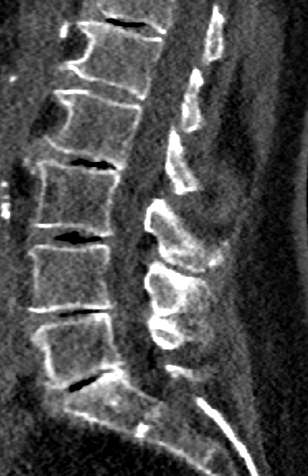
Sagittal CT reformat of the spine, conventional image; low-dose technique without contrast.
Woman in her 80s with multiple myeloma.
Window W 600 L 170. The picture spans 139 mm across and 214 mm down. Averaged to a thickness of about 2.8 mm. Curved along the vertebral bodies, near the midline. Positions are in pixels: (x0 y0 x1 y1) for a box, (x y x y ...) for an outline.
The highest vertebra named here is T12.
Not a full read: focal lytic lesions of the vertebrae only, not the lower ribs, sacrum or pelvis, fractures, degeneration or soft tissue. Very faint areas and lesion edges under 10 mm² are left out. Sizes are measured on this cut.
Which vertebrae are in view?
Vertebrae in view: T12 to L5.
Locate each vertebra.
T12: (97 0 223 62); L1: (62 21 202 132); L2: (47 90 198 194); L3: (32 160 224 271); L4: (29 244 210 315); L5: (32 313 210 388)
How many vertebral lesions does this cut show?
One focal osteolytic lesion.
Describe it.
1.0 x 0.5 cm focal osteolytic lesion, at (45 183 56 202).